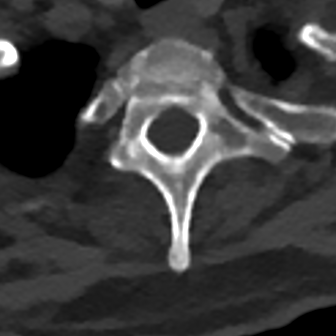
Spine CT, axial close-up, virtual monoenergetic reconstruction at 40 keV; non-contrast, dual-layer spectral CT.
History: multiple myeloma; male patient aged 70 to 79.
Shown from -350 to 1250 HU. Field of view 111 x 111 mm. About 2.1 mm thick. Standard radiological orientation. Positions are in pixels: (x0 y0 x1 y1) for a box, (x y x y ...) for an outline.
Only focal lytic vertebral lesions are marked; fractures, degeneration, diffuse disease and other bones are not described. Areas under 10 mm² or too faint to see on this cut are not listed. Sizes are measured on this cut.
Region: thoracic spine.
Levels in the slice: T1 and T2.
T2 lies at (109 86 287 271).
Lesions:
No lytic lesion was outlined on this cut.